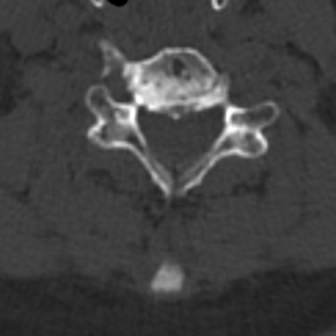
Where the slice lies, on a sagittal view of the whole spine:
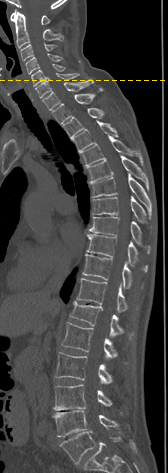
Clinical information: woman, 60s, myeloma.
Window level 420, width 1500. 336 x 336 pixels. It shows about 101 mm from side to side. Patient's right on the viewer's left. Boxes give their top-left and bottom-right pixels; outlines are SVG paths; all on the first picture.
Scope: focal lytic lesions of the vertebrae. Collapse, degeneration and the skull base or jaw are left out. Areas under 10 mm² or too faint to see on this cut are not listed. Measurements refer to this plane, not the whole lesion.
First image: axial CT of the spine, zoomed in, standard (polyenergetic) image; low-dose, no contrast.
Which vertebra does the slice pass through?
Levels in the slice: C5, C6 and C7.
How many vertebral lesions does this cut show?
One focal lytic lesion.
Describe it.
- 5 by 3 mm focal lytic lesion, at x1=174 y1=59 x2=183 y2=74.